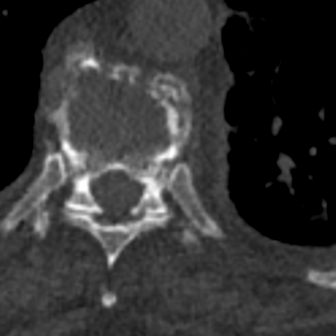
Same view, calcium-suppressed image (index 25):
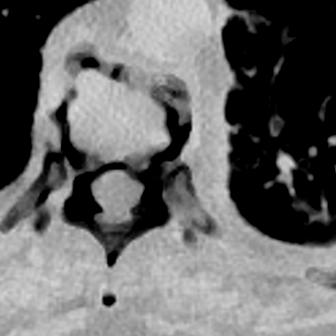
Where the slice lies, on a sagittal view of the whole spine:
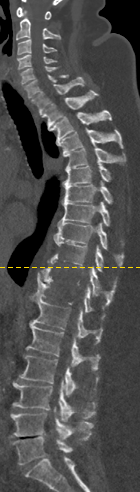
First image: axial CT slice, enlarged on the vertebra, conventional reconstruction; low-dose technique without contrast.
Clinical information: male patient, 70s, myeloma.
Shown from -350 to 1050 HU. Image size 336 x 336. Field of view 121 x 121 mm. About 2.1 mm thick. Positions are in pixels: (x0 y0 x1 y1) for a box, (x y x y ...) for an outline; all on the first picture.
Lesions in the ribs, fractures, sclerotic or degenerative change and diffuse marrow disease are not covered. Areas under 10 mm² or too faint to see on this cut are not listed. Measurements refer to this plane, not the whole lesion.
Levels in the slice: T9 and T10.
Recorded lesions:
- Focal osteolytic lesion, 41 mm, outline (81 72 95 72 122 83 127 92 142 91 149 96 164 111 161 129 169 143 119 160 113 149 101 152 74 144 67 116 70 102 80 92 75 79).